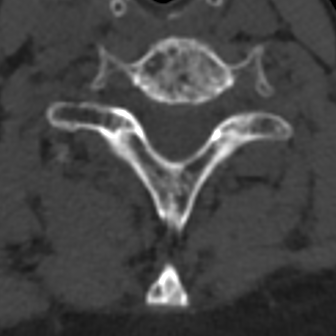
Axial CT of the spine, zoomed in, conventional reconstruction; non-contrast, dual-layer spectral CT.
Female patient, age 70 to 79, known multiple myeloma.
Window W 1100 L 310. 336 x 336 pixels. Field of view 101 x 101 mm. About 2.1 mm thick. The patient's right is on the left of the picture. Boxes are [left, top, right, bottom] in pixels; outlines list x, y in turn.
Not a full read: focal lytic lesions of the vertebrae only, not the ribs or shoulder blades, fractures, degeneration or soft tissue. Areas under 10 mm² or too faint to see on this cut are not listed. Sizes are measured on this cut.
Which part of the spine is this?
Region: cervical and thoracic spine.
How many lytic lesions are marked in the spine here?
One focal osteolytic lesion.
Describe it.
- Focal osteolytic lesion, 7 by 4 mm, at [146, 53, 164, 75].